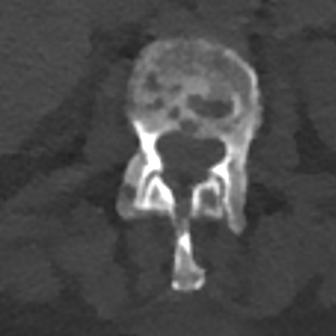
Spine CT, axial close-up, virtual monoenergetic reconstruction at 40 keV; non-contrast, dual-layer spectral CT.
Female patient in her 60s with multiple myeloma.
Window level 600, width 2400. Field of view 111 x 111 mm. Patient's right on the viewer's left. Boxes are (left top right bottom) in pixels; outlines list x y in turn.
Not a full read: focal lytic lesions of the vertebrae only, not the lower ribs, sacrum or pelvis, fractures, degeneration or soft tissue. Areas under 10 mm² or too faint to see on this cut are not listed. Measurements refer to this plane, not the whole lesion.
Region: lumbar spine.
The vertebra's cross-section is at (116 38 260 232).
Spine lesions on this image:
| Label | Size on this cut | Position |
|---|---|---|
| focal lytic lesion | 6 by 4 mm | (145 74 159 90) |